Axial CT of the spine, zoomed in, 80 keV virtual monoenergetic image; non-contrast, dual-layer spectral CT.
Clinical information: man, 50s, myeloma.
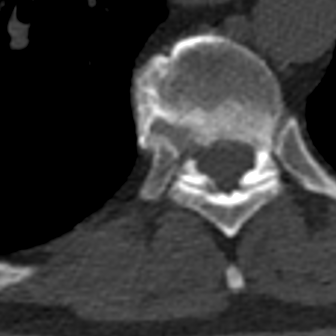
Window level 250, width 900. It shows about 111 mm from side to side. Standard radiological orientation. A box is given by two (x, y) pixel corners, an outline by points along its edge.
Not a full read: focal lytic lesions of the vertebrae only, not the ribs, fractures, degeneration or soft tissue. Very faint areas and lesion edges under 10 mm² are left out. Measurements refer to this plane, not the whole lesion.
Thoracic spine.
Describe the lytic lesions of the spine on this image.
No lytic lesion is recorded on this cut.